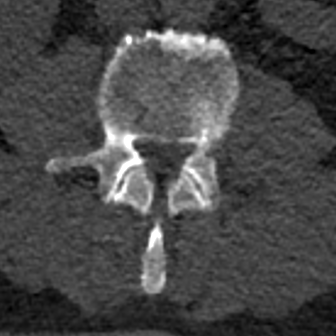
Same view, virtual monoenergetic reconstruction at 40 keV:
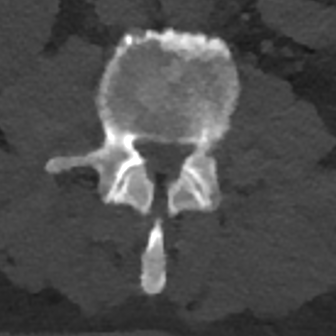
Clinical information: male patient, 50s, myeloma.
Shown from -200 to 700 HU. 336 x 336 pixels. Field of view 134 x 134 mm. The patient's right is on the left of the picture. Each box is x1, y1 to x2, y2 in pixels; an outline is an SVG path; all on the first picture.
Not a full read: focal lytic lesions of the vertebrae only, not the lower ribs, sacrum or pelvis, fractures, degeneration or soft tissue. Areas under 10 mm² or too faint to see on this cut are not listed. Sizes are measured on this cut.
First image: axial CT of the spine, zoomed in, conventional image; low-dose technique without contrast.
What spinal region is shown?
Lumbar spine.
The vertebra's cross-section is at x1=46 y1=30 x2=238 y2=209.
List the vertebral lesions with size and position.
No focal lytic lesion is marked on this image.